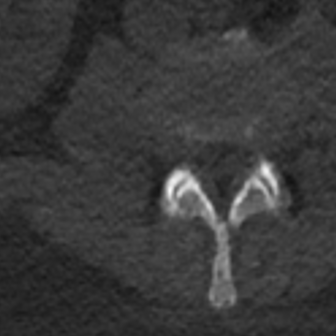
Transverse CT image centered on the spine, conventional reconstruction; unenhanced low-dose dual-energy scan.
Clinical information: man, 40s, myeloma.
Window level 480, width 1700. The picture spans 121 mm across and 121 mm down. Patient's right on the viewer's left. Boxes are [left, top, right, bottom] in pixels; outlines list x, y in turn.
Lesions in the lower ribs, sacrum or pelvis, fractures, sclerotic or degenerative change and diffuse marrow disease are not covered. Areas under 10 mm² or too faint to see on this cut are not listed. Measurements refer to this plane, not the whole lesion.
Region: lumbar spine.
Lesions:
No focal lytic lesion is marked on this image.